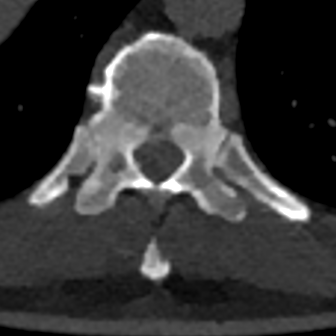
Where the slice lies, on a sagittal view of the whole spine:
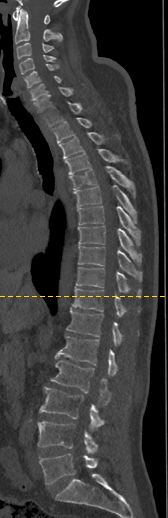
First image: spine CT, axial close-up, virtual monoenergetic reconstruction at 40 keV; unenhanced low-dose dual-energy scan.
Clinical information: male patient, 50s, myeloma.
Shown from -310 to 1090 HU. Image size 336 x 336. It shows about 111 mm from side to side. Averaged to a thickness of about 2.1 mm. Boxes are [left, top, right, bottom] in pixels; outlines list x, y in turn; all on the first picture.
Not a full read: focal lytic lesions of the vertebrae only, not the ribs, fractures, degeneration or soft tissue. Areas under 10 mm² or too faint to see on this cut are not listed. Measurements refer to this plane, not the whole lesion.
Levels in the slice: T10 and T11.
Vertebra: [74, 31, 244, 220].
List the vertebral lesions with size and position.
8 x 6 mm focal lytic lesion, at [192, 167, 212, 189].
Summary: one focal lytic lesion.